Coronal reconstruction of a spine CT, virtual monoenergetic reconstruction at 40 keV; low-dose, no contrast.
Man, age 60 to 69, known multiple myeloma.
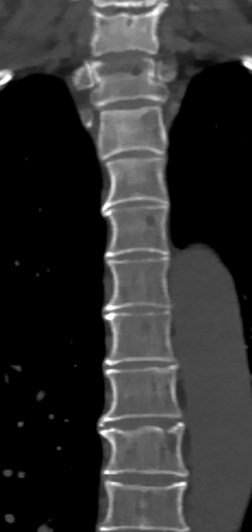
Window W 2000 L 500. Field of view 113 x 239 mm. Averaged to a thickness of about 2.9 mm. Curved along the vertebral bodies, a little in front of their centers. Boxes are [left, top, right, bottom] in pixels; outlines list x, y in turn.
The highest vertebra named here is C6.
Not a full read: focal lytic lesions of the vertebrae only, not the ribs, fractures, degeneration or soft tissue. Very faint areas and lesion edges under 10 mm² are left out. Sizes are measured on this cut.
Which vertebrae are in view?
The image shows C6 to T9.
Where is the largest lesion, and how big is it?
Lytic lesion, 18 x 6 mm, outline [113, 62, 137, 65, 140, 72, 138, 74, 124, 71, 117, 71, 110, 74, 101, 72, 103, 67, 106, 67].
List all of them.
Lytic lesion, 18 x 6 mm, outline [113, 62, 137, 65, 140, 72, 138, 74, 124, 71, 117, 71, 110, 74, 101, 72, 103, 67, 106, 67].
Lytic lesion, 8 x 5 mm, at [142, 110, 158, 121].
Lytic lesion, 6 x 3 mm, at [143, 323, 149, 335].
Lytic lesion, 10 x 5 mm, seen as 2 separate areas, of which the first was measured, [165, 432, 175, 453] and [159, 448, 164, 458].